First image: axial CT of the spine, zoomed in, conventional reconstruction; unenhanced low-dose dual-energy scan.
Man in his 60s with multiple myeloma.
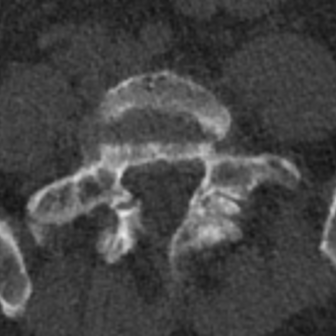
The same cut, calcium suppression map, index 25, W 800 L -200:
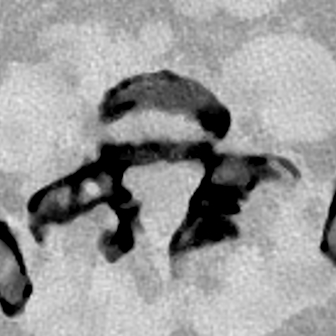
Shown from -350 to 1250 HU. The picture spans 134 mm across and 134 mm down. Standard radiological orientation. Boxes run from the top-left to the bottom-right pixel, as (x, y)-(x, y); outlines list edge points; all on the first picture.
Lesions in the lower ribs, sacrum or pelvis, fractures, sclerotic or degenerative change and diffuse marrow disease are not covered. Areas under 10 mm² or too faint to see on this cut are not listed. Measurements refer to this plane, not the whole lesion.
The slice lies in the lumbar spine.
Levels in the slice: L4 and L5.
Recorded lesions:
No focal lytic lesion is marked on this image.